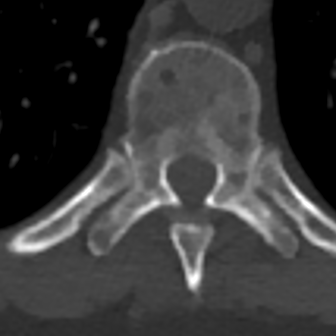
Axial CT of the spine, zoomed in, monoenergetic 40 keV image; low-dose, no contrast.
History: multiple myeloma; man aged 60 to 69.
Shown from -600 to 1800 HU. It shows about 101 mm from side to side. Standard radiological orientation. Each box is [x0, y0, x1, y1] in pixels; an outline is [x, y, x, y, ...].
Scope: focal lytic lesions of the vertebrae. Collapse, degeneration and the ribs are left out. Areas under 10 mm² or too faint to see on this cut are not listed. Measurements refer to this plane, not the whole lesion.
Thoracic spine.
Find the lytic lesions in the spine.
Lytic lesion, 1.5 x 0.7 cm, outline [142, 92, 153, 94, 153, 101, 143, 111, 149, 115, 150, 121, 156, 124, 159, 130, 151, 132, 140, 141, 136, 120, 141, 111, 138, 96]. 0.6 x 0.4 cm lytic lesion, at [160, 70, 178, 84].
Total: two lytic lesions. Largest: 1.5 x 0.7 cm.